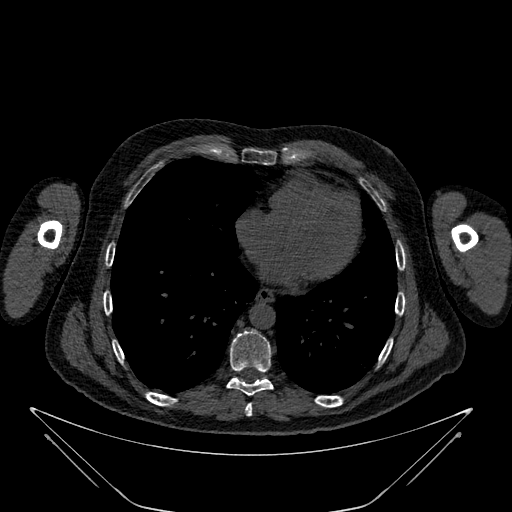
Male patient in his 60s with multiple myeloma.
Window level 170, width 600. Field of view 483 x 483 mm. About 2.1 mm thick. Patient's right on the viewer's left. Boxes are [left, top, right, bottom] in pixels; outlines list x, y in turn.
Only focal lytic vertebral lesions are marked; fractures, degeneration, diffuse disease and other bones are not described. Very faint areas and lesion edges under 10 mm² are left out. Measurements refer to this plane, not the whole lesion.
Transverse CT image of the body, conventional reconstruction; low-dose technique without contrast.
The slice lies in the thoracic spine.
The vertebra's cross-section is at [227, 329, 272, 395].
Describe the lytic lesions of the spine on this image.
No lytic lesion is recorded on this cut.